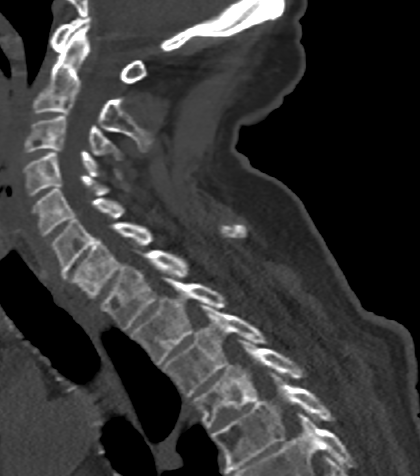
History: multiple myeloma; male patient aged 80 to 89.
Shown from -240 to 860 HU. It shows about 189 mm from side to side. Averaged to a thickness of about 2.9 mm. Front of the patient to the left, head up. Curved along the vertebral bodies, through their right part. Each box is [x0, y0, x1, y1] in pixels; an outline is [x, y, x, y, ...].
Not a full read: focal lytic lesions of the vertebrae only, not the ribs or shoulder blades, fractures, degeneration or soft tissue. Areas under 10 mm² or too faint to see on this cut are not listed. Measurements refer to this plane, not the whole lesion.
Sagittal reconstruction of a spine CT, conventional image; non-contrast, dual-layer spectral CT.
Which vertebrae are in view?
The image shows C1 to T7.
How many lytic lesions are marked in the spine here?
Five focal osteolytic lesions.
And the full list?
4 by 3 mm focal osteolytic lesion, at [44, 167, 52, 174].
6 by 5 mm focal osteolytic lesion, at [72, 239, 82, 250].
5 by 4 mm focal osteolytic lesion, at [110, 297, 119, 308].
6 by 5 mm focal osteolytic lesion, at [231, 388, 241, 400].
12 by 9 mm focal osteolytic lesion, at [218, 426, 241, 450].